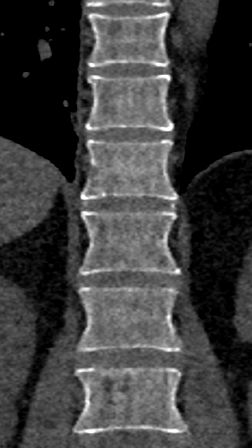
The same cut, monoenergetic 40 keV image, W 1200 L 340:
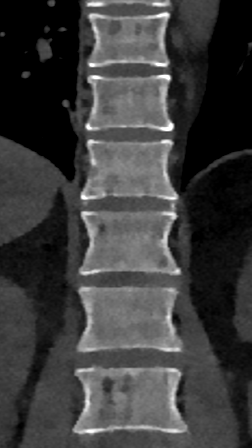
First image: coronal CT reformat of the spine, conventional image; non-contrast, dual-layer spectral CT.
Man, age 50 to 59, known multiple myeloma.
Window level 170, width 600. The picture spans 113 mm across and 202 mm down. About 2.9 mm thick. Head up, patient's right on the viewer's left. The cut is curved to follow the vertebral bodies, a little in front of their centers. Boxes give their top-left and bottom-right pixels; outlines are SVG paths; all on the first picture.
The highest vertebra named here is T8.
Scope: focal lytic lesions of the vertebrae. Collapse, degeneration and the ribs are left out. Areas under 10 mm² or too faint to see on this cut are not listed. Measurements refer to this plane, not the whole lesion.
Vertebrae in view: T8 to L2.
Spine lesions on this image:
- 0.7 x 0.5 cm osteolytic lesion, at x1=109 y1=21 x2=121 y2=34.
- 0.5 x 0.4 cm osteolytic lesion, at x1=88 y1=167 x2=97 y2=175.
- 0.5 x 0.3 cm osteolytic lesion, at x1=98 y1=225 x2=104 y2=234.
- 0.6 x 0.4 cm osteolytic lesion, at x1=158 y1=256 x2=167 y2=266.
- 1.2 x 0.6 cm osteolytic lesion, at x1=101 y1=377 x2=114 y2=403.